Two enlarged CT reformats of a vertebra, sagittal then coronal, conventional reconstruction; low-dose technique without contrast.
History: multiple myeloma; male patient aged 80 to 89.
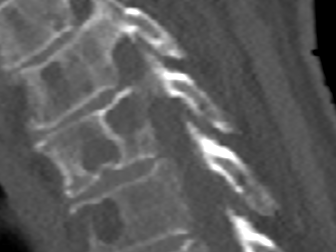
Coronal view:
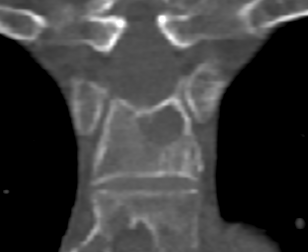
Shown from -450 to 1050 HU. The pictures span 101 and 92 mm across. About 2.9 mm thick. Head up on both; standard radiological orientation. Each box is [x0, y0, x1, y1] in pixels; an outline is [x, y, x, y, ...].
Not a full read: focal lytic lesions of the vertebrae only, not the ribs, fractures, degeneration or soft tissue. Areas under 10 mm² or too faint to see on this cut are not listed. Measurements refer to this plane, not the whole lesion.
Thoracic spine.
The pictures are centered on T6. Neighbors in view: T4, T5, T7 and T8.
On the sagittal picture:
- 8 x 4 mm osteolytic lesion, at [5, 8, 23, 29].
- 6 x 4 mm osteolytic lesion, at [44, 11, 62, 29].
- 10 x 6 mm osteolytic lesion, outline [52, 62, 56, 63, 62, 73, 66, 85, 63, 93, 59, 93, 41, 76, 41, 71]; mean about 20 HU.
- 12 x 11 mm osteolytic lesion, outline [88, 134, 110, 140, 118, 148, 117, 158, 100, 163, 93, 171, 85, 169, 83, 143]; mean about 30 HU.
- 12 x 10 mm osteolytic lesion, outline [126, 96, 136, 96, 140, 105, 140, 126, 131, 136, 116, 132, 106, 120, 108, 112]; mean about 30 HU.
- 14 x 11 mm osteolytic lesion, outline [106, 198, 117, 204, 118, 218, 121, 221, 120, 235, 109, 243, 98, 239, 78, 213, 85, 205, 99, 203]; mean about -20 HU.
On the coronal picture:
- 14 x 10 mm osteolytic lesion, outline [165, 106, 171, 106, 180, 114, 183, 120, 180, 136, 164, 144, 149, 141, 139, 129, 139, 119, 150, 117]; mean about 40 HU.
- Partly shown osteolytic lesion, outline [117, 211, 125, 213, 130, 229, 134, 229, 137, 224, 148, 229, 154, 240, 154, 251, 113, 251, 108, 247, 103, 251, 81, 251, 97, 236, 102, 236, 107, 241, 110, 239, 107, 220]; mean about 10 HU.
- 6 x 4 mm osteolytic lesion, at [177, 200, 193, 216].
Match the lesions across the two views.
The lesion at [106, 96, 140, 136] (sagittal) is the one at [139, 106, 183, 144] (coronal): 10 mm front to back, 13 mm side to side, 12 mm tall.